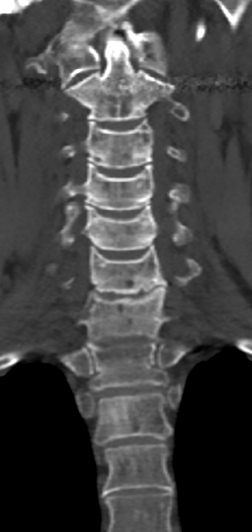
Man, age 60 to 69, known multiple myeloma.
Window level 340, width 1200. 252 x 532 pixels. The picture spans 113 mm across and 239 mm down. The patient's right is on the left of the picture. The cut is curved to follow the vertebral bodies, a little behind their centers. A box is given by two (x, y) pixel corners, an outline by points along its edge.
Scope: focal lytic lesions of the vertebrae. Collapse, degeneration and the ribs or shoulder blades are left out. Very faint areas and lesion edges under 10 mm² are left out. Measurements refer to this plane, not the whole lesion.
Spine CT, coronal reformat, standard (polyenergetic) image; unenhanced low-dose dual-energy scan.
The image shows C1 to T4.
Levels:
C1: (26, 23)-(164, 87)
C2: (59, 38)-(188, 121)
C3: (61, 120)-(186, 168)
C4: (61, 161)-(188, 210)
C5: (60, 205)-(189, 250)
C6: (51, 246)-(201, 293)
C7: (80, 286)-(167, 340)
T1: (89, 343)-(169, 390)
T2: (94, 393)-(171, 444)
T3: (103, 444)-(173, 493)
T4: (107, 493)-(173, 531)
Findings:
| Finding | Size | Location |
|---|---|---|
| lytic lesion | 10 x 4 mm | in 2 parts (size of the first), (120, 95)-(130, 116) and (107, 95)-(115, 103) |
| lytic lesion | 5 x 3 mm | (148, 259)-(154, 269) |
| lytic lesion | 17 x 6 mm | (96, 346)-(133, 360) |
| lytic lesion | 5 x 2 mm | (133, 420)-(138, 429) |
| lytic lesion | 12 x 8 mm | (144, 398)-(162, 424) |
| lytic lesion | 8 x 4 mm | (118, 461)-(128, 476) |